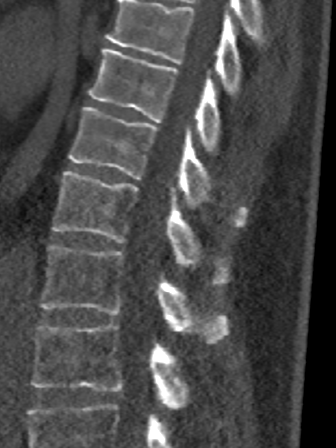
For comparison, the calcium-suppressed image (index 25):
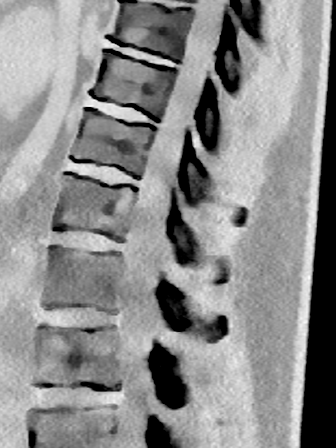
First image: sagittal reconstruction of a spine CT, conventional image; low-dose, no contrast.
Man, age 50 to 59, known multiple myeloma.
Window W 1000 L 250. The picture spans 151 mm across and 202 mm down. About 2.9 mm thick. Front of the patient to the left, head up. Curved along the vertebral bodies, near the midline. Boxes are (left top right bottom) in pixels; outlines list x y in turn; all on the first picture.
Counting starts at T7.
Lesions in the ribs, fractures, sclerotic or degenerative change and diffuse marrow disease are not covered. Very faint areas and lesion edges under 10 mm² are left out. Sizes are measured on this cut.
The image shows T7 to L2.
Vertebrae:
T7: (183 0 262 40); T8: (107 0 240 93); T9: (89 50 221 150); T10: (68 107 246 226); T11: (52 171 227 283); T12: (40 245 227 342); L1: (31 325 186 408); L2: (28 405 171 447)
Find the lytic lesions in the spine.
6 x 4 mm osteolytic lesion, at (129 91 140 99). Osteolytic lesion, 5 x 3 mm, at (54 338 61 348).
Summary: two osteolytic lesions.